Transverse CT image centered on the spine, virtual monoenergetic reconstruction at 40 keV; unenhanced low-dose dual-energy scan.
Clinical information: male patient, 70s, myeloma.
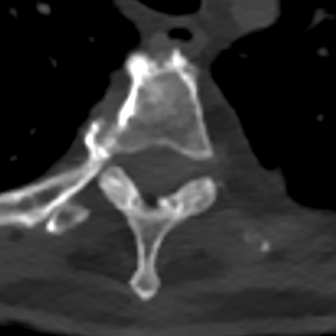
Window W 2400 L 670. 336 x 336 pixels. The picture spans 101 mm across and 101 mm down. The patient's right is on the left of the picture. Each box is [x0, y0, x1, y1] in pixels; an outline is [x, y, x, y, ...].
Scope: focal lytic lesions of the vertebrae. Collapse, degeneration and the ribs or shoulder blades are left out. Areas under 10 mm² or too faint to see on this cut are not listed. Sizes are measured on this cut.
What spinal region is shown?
Thoracic spine.
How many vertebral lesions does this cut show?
No focal lytic lesion is marked on this image.